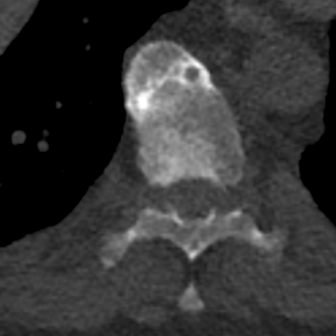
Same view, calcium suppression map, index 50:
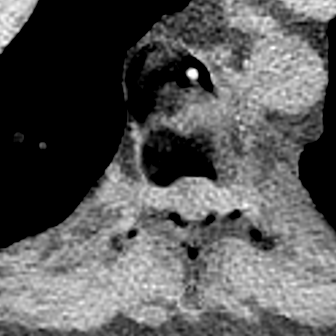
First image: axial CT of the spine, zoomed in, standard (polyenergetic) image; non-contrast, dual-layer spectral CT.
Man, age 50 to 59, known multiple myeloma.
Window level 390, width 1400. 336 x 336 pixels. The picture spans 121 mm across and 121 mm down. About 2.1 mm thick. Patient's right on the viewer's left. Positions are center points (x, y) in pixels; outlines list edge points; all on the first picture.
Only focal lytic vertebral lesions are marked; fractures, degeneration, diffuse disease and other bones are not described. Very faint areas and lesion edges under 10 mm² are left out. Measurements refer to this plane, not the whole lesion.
Thoracic spine.
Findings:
No lytic lesion was outlined on this cut.